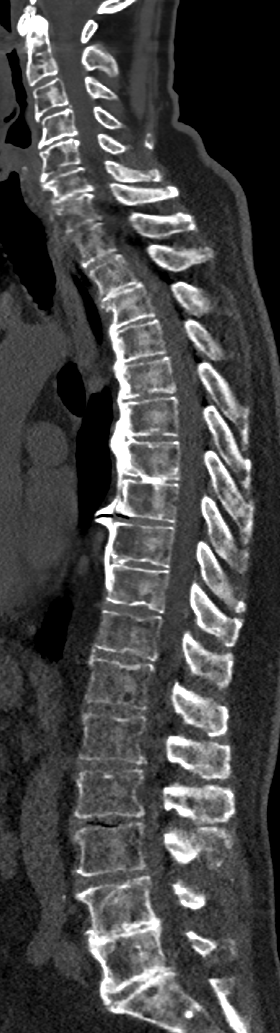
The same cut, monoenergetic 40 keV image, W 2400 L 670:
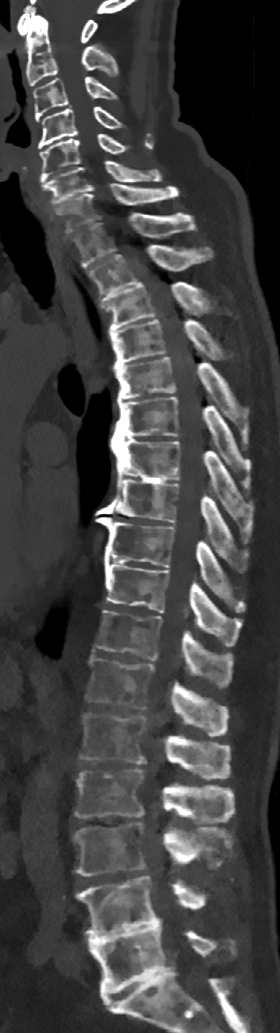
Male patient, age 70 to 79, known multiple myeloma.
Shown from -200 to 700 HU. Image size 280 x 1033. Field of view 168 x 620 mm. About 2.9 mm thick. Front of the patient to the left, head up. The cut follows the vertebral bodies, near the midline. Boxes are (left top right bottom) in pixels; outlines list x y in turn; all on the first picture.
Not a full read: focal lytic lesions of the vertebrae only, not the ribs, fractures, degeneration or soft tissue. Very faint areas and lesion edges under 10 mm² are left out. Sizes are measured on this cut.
Top picture: sagittal CT reformat of the spine, conventional reconstruction; low-dose technique without contrast.
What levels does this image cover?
Levels shown: C1 to L5.
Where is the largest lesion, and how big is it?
2.3 x 1.4 cm focal lytic lesion, at (108 942 130 979).
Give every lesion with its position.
1.4 x 0.7 cm focal lytic lesion, at (32 44 47 64).
0.8 x 0.7 cm focal lytic lesion, at (38 99 50 110).
0.6 x 0.3 cm focal lytic lesion, at (55 82 61 89).
1.6 x 1.0 cm focal lytic lesion, at (46 147 63 172).
0.6 x 0.3 cm focal lytic lesion, at (69 152 74 160).
1.2 x 0.7 cm focal lytic lesion, at (64 212 82 224).
0.9 x 0.5 cm focal lytic lesion, at (82 231 90 244).
0.6 x 0.4 cm focal lytic lesion, at (89 248 96 256).
0.7 x 0.4 cm focal lytic lesion, at (103 279 114 287).
0.5 x 0.4 cm focal lytic lesion, at (123 275 130 281).
0.6 x 0.4 cm focal lytic lesion, at (119 313 127 320).
0.5 x 0.3 cm focal lytic lesion, at (141 297 146 304).
1.4 x 0.8 cm focal lytic lesion, at (121 330 135 351).
0.5 x 0.3 cm focal lytic lesion, at (150 345 158 350).
0.8 x 0.5 cm focal lytic lesion, at (163 376 173 386).
1.6 x 0.8 cm focal lytic lesion, at (131 406 144 432).
0.6 x 0.3 cm focal lytic lesion, at (167 401 172 409).
0.7 x 0.5 cm focal lytic lesion, at (167 421 174 431).
0.6 x 0.3 cm focal lytic lesion, at (170 449 175 458).
1.9 x 1.3 cm focal lytic lesion, at (129 484 151 511).
1.1 x 0.6 cm focal lytic lesion, at (165 490 175 507).
1.7 x 1.2 cm focal lytic lesion, at (115 527 136 554).
0.6 x 0.4 cm focal lytic lesion, at (144 593 151 602).
0.9 x 0.4 cm focal lytic lesion, at (111 617 119 630).
0.8 x 0.3 cm focal lytic lesion, at (137 622 149 627).
0.9 x 0.6 cm focal lytic lesion, at (128 724 140 733).
0.9 x 0.5 cm focal lytic lesion, at (95 890 103 903).
0.8 x 0.6 cm focal lytic lesion, at (104 919 114 930).
2.1 x 0.9 cm focal lytic lesion, at (129 888 144 922).
2.3 x 1.4 cm focal lytic lesion, at (108 942 130 979).